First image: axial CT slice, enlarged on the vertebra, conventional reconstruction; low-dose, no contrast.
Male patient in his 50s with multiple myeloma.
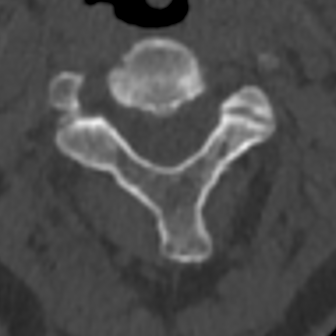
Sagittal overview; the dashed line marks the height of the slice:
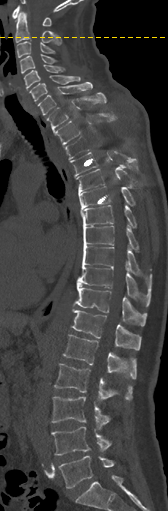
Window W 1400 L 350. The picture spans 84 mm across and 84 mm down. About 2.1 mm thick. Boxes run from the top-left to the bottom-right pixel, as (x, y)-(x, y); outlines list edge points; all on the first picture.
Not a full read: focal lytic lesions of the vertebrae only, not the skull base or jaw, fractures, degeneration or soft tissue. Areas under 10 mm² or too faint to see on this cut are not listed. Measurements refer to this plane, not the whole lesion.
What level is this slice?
Levels in the slice: C2 and C3.
The vertebra's cross-section is at (50, 36)-(273, 261).
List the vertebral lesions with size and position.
No focal lytic lesion is marked on this image.